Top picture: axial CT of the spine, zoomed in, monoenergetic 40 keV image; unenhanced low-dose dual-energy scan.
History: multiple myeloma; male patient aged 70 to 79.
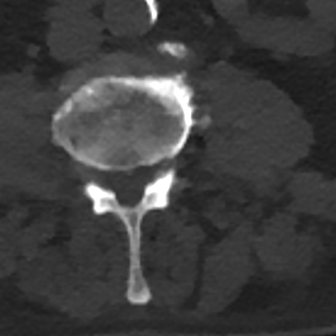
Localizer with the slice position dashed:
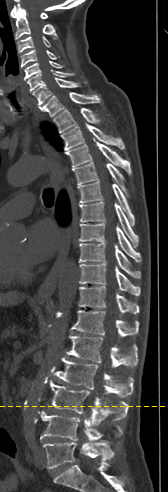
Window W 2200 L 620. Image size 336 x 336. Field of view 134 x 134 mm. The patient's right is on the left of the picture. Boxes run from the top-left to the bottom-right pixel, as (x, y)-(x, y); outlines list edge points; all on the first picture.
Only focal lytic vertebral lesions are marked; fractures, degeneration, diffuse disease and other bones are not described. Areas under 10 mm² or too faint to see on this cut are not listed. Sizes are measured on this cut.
Level: L3.
Vertebra: (52, 75)-(209, 304).
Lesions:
No lytic lesion is recorded on this cut.